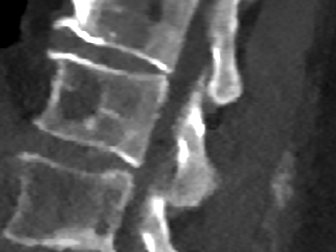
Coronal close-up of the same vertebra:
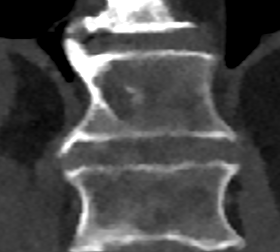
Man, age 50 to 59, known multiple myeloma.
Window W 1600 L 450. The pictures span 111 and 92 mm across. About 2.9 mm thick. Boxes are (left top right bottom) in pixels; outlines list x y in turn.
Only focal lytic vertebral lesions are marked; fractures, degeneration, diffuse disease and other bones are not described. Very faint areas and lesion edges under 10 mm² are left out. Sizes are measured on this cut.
Two enlarged CT reformats of a vertebra, sagittal then coronal, virtual monoenergetic reconstruction at 40 keV; low-dose, no contrast.
Thoracic and lumbar spine.
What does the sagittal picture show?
| Finding | Size | Location |
|---|---|---|
| focal lytic lesion | partly visible | (147 0 162 21) |
| focal lytic lesion | 1.9 x 1.3 cm | outline (71 64 86 69 100 86 100 100 94 106 94 111 82 121 64 118 60 110 60 94 64 90 74 91 80 86 80 82 74 77 74 71 69 66) |
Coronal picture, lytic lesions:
| Label | Size on this cut | Position |
|---|---|---|
| focal lytic lesion | 2.0 x 1.2 cm | seen as 2 separate areas, of which the first was measured, outline (116 61 124 62 137 77 137 83 128 81 122 76 117 78 117 83 122 85 123 90 131 94 129 100 132 105 132 116 130 119 119 118 100 89 103 76) and outline (149 76 152 76 153 81 158 85 158 95 154 101 149 100 144 89 139 86) |